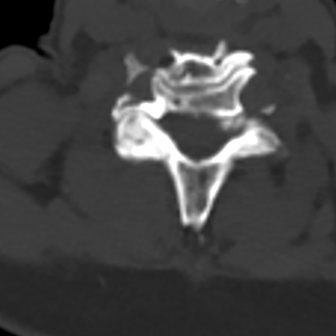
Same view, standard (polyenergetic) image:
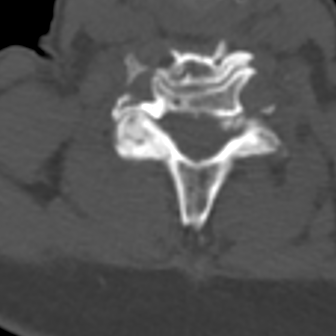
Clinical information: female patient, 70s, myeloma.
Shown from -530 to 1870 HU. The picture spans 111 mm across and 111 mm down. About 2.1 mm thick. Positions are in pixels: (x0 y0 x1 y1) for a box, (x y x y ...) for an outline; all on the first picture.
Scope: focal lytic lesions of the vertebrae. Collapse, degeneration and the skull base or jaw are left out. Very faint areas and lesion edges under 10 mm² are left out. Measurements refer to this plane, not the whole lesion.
First image: axial CT slice, enlarged on the vertebra, virtual monoenergetic reconstruction at 40 keV; low-dose, no contrast.
Cervical spine.
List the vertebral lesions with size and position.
9 x 5 mm lytic lesion, at (183 62 209 76).
In all, one lytic lesion on this image.